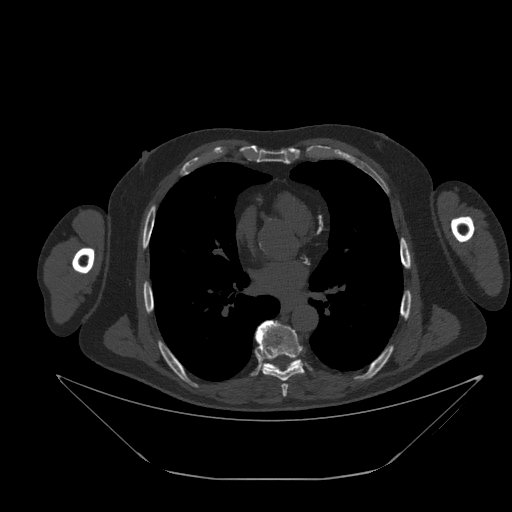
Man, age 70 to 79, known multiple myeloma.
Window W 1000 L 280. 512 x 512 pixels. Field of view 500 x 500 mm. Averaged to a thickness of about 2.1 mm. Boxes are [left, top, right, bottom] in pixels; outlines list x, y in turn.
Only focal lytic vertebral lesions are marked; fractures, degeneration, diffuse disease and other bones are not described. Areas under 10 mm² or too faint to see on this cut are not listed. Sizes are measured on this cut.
CT, axial slice, full field of view, virtual monoenergetic reconstruction at 80 keV; low-dose technique without contrast.
The slice lies in the thoracic spine.
Levels in the slice: T7, T8 and T9.
The vertebra's cross-section is at [255, 321, 303, 380].
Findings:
No focal lytic lesion is marked on this image.